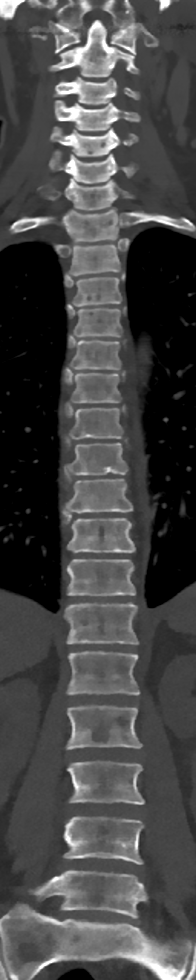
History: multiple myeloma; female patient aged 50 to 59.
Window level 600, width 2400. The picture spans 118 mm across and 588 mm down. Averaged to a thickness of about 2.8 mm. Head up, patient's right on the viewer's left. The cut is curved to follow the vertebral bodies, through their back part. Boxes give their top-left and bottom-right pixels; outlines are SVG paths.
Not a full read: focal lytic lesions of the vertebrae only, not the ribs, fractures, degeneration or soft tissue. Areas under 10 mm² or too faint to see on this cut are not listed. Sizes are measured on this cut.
Coronal CT reformat of the spine, monoenergetic 40 keV image; unenhanced low-dose dual-energy scan.
The image shows C1 to L5.
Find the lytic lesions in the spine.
- 12 mm osteolytic lesion, at x1=92 y1=723 x2=108 y2=742.
- 9 mm osteolytic lesion, at x1=115 y1=717 x2=128 y2=726.
- 9 mm osteolytic lesion, at x1=90 y1=891 x2=103 y2=906.